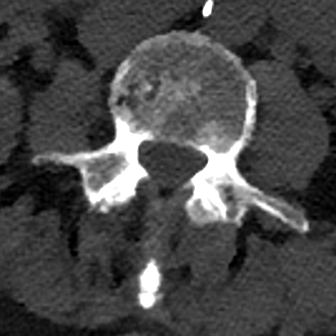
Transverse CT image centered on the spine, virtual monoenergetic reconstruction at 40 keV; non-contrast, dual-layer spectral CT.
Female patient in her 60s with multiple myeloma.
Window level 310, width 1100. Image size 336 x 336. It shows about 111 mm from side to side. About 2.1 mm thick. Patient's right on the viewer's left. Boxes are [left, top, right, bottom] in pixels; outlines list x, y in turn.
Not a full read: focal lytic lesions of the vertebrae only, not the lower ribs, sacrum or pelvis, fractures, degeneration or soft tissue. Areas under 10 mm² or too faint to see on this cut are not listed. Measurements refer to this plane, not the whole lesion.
Lumbar spine.
Levels in the slice: L2 and L3.
The vertebra's cross-section is at [36, 35, 308, 230].
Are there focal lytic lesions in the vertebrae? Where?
Osteolytic lesion, 0.9 x 0.6 cm, at [118, 83, 137, 108]. Osteolytic lesion, 0.8 x 0.3 cm, at [146, 80, 160, 99].
In all, two osteolytic lesions on this image. The largest measures 0.9 x 0.6 cm.